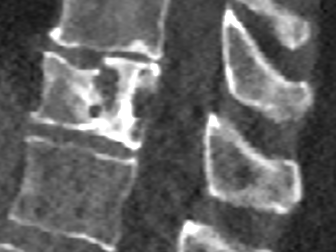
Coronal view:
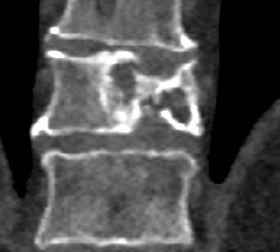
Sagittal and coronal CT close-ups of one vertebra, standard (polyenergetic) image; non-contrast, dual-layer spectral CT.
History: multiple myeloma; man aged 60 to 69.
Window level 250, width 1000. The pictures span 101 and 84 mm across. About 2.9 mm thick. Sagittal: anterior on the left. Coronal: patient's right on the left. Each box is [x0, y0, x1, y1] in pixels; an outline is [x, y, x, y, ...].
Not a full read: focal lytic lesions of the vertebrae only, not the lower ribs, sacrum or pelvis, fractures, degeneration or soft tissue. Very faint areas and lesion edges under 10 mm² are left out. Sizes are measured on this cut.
Thoracic spine.
Centered on T11. Also in view: T9, T10 and T12.
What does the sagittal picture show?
12 mm focal lytic lesion, at [96, 69, 117, 107]. Focal lytic lesion, 4 mm, at [135, 104, 148, 115].
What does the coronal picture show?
Focal lytic lesion, partly shown, at [95, 0, 115, 20]. 11 mm focal lytic lesion, at [110, 64, 136, 100]. Focal lytic lesion, 10 mm, outline [175, 90, 183, 92, 183, 100, 176, 102, 187, 107, 187, 117, 184, 120, 179, 120, 170, 107, 157, 106, 165, 99, 164, 94].
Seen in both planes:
Sagittal [96, 69, 117, 107] matches coronal [110, 64, 136, 100]; AP 6 mm, transverse 8 mm, craniocaudal 12 mm.
The lesion at [135, 104, 148, 115] (sagittal) is the one at [157, 90, 187, 120] (coronal): 4 mm front to back, 9 mm side to side, 9 mm tall.